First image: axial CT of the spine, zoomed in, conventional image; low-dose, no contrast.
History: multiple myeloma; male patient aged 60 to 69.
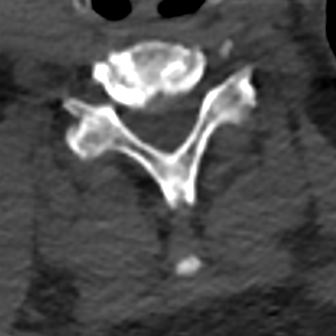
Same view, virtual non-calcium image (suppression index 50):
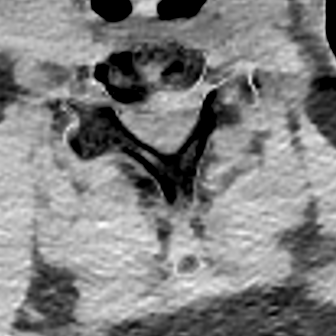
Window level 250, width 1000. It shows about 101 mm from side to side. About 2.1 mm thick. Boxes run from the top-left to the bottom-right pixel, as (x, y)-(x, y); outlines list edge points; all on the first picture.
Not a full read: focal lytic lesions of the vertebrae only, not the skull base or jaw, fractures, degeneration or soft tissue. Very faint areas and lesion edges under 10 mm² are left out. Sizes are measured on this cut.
The slice lies in the cervical spine.
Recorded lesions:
No focal lytic lesion is marked on this image.